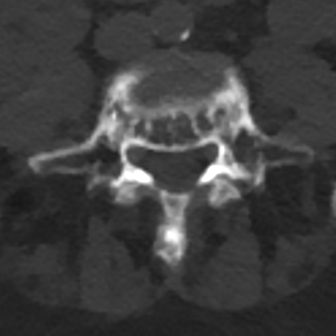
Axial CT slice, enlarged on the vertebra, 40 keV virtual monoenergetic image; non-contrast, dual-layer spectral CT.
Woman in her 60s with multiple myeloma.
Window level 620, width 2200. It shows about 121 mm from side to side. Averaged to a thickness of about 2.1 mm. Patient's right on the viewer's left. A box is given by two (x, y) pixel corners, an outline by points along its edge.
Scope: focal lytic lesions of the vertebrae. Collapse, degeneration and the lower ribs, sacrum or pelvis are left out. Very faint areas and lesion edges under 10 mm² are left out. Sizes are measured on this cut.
Lumbar spine.
The slice cuts parts of L4 and L5.
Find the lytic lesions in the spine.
1.7 x 0.8 cm osteolytic lesion, at (149, 122)-(195, 143).
1.1 x 0.6 cm osteolytic lesion, at (235, 130)-(253, 159).